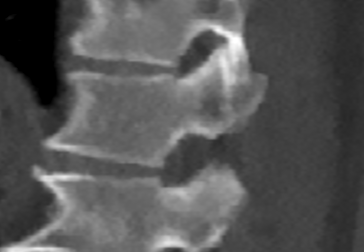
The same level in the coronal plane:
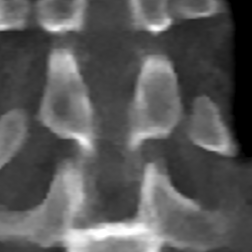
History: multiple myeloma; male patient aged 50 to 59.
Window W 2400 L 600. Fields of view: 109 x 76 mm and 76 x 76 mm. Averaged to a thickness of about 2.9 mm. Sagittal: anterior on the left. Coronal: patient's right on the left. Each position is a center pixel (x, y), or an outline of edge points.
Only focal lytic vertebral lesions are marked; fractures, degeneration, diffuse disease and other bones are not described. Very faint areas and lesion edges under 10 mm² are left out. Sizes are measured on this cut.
Two enlarged CT reformats of a vertebra, sagittal then coronal, monoenergetic 40 keV image; non-contrast, dual-layer spectral CT.
Region: thoracic and lumbar spine.
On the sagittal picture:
7 x 6 mm focal lytic lesion, outline (209, 97) (218, 99) (220, 118) (200, 113) (203, 101).
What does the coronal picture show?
7 x 5 mm focal lytic lesion, at center (61, 107).
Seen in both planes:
The lesion at center (210, 107) (sagittal) is the one at center (61, 107) (coronal): 6 mm front to back, 5 mm side to side, 6 mm tall.